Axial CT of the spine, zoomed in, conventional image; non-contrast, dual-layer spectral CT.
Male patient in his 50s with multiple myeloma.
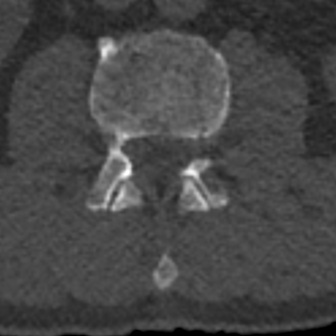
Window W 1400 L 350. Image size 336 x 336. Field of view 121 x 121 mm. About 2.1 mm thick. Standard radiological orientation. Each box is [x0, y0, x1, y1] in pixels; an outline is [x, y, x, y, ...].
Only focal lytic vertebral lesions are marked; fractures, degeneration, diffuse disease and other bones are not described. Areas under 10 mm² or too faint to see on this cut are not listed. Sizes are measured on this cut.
The slice lies in the lumbar spine.
The vertebra's cross-section is at [85, 29, 231, 210].
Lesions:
[{"label": "focal lytic lesion", "size": "0.6 x 0.4 cm", "location": "in 2 parts (size of the first), [113, 92, 128, 107] and [110, 73, 120, 81]"},
{"label": "focal lytic lesion", "size": "0.5 x 0.4 cm", "location": "[129, 51, 140, 62]"}]